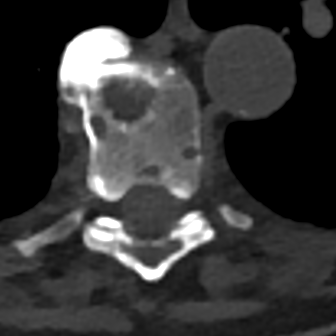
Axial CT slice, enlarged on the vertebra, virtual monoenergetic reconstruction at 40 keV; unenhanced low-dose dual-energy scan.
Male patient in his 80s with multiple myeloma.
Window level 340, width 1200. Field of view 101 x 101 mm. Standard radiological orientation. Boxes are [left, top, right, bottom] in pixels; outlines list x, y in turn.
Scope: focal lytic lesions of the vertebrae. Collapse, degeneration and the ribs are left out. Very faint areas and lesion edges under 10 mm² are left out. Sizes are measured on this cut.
Region: thoracic spine.
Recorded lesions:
- 6 x 5 mm focal lytic lesion, at [90, 117, 105, 135].
- 17 x 13 mm focal lytic lesion, at [101, 78, 157, 122].
- 7 x 3 mm focal lytic lesion, at [136, 166, 157, 177].
- 4 x 3 mm focal lytic lesion, at [182, 146, 196, 158].